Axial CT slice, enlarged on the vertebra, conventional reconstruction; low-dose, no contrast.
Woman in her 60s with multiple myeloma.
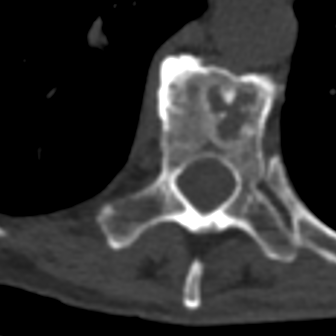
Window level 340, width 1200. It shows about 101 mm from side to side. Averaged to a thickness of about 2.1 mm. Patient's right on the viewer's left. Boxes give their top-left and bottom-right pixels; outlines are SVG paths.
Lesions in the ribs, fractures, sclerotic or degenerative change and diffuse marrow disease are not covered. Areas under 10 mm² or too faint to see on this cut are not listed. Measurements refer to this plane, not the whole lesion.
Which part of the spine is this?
Region: thoracic spine.
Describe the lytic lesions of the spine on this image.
- Lytic lesion, 17 mm, outline M215 86L220 89V97L225 105H231L239 91L255 95L251 104L243 106L246 120L241 123L233 139H222L218 135V124L227 113L224 110H214L207 98V94Z.